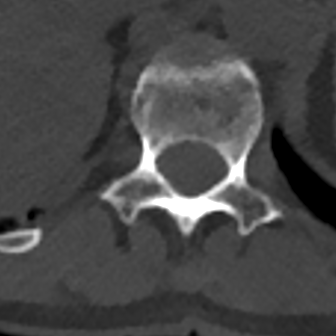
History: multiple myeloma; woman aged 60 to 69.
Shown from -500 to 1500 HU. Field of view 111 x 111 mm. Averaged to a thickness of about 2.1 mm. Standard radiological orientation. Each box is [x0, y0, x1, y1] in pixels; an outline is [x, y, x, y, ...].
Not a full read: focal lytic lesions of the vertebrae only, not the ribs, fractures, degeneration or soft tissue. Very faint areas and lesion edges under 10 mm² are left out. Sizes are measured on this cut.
Transverse CT image centered on the spine, virtual monoenergetic reconstruction at 40 keV; non-contrast, dual-layer spectral CT.
The slice lies in the thoracic spine.
Vertebra: [102, 60, 278, 234].
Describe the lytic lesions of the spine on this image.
[{"label": "focal osteolytic lesion", "size": "9 x 6 mm", "location": "[239, 193, 260, 218]"}]